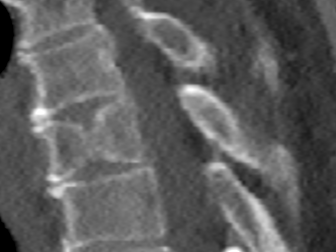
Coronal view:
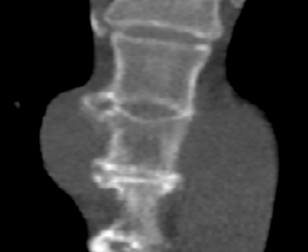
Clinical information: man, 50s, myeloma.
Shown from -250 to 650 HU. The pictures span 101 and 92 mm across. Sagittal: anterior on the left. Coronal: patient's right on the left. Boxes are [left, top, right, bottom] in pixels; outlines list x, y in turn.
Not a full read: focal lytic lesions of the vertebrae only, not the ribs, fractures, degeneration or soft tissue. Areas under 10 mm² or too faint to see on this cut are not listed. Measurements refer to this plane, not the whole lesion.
Sagittal and coronal CT close-ups of one vertebra, 80 keV virtual monoenergetic image; non-contrast, dual-layer spectral CT.
The pictures show the thoracic spine.
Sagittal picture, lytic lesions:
- Partly shown osteolytic lesion, at [33, 0, 66, 11].
- 10 x 4 mm osteolytic lesion, outline [57, 135, 62, 136, 72, 151, 72, 161, 68, 165, 64, 165, 60, 159].
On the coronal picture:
- 13 x 8 mm osteolytic lesion, outline [125, 135, 131, 140, 138, 140, 143, 136, 157, 140, 158, 162, 143, 160, 135, 163, 133, 147, 124, 144].
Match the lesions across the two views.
Sagittal [56, 135, 73, 165] matches coronal [123, 135, 158, 163]; AP 5 mm, transverse 11 mm, craniocaudal 9 mm.